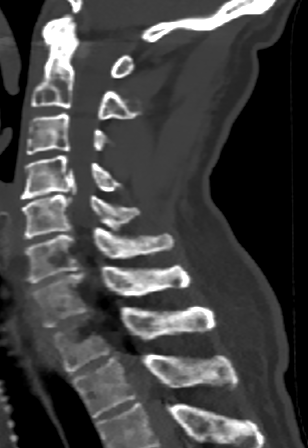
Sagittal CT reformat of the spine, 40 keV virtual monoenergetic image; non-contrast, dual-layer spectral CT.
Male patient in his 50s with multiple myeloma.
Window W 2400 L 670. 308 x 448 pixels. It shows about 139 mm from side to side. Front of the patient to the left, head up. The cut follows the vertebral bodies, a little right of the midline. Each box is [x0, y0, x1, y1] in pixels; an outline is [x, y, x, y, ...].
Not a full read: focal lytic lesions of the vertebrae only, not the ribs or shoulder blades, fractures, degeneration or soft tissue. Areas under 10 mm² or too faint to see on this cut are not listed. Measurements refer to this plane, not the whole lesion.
Vertebrae in view: C1 to T3.
Findings:
| Label | Size on this cut | Position |
|---|---|---|
| lytic lesion | 13 mm | seen as 2 separate areas, of which the first was measured, [54, 75, 67, 101] and [44, 91, 54, 101] |
| lytic lesion | 4 mm | [57, 139, 64, 146] |
| lytic lesion | 6 mm | [49, 161, 61, 170] |
| lytic lesion | 9 mm | [49, 251, 67, 266] |
| lytic lesion | 6 mm | [73, 284, 82, 296] |
| lytic lesion | 12 mm | [77, 320, 93, 342] |
| lytic lesion | 4 mm | [87, 392, 96, 398] |